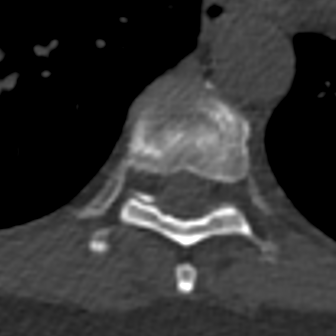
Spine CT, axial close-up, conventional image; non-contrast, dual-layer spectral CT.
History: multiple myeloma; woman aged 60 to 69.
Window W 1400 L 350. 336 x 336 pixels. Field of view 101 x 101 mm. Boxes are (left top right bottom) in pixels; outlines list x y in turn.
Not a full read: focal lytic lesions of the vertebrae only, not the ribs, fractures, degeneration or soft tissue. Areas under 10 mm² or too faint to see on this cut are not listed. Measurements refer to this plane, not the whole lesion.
The slice lies in the thoracic spine.
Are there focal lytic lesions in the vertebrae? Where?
No lytic lesion was outlined on this cut.